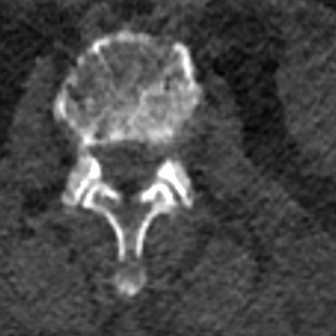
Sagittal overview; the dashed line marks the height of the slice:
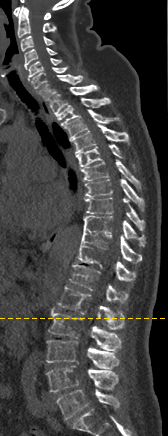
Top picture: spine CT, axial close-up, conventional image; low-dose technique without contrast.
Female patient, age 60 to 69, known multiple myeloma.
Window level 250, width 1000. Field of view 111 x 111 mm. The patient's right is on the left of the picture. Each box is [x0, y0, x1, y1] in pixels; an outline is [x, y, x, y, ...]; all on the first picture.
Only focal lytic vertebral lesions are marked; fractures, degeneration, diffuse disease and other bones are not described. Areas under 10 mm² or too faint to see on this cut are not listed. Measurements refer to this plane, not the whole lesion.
The slice cuts parts of L1 and L2.
The vertebra's cross-section is at [57, 30, 200, 207].
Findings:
1.3 x 0.9 cm focal lytic lesion, seen as 2 separate areas, of which the first was measured, [105, 48, 133, 86] and outline [85, 72, 91, 76, 95, 88, 102, 90, 103, 93, 97, 97, 89, 93, 83, 99, 82, 108, 80, 108, 69, 97, 69, 88, 76, 86].
Total: one focal lytic lesion.